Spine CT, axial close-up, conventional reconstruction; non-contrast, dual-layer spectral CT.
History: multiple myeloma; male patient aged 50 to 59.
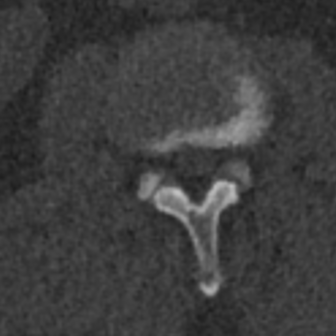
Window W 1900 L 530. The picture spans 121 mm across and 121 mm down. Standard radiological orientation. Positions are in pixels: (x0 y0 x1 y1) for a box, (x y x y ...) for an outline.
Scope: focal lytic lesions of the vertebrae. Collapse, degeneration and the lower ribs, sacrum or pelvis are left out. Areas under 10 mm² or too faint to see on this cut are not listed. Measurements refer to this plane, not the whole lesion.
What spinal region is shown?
The slice lies in the lumbar spine.
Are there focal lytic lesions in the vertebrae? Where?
No lytic lesion was outlined on this cut.